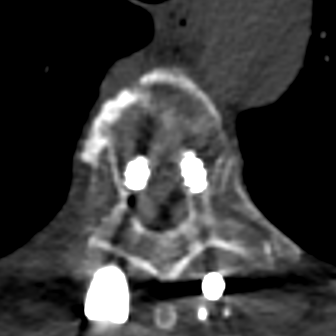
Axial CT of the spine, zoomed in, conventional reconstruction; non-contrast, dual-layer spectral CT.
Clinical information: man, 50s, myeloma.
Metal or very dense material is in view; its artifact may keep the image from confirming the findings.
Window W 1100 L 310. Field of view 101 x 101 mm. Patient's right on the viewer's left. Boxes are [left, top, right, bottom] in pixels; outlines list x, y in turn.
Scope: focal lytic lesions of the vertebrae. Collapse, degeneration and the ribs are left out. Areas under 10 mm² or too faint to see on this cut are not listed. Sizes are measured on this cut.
Thoracic spine.
The slice cuts parts of T4 and T5.
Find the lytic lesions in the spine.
Focal osteolytic lesion, 7 mm, at [157, 150, 172, 171].
Summary: one focal osteolytic lesion.